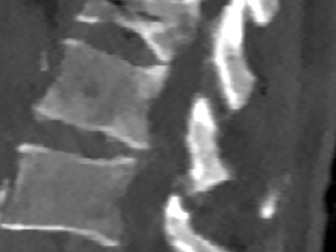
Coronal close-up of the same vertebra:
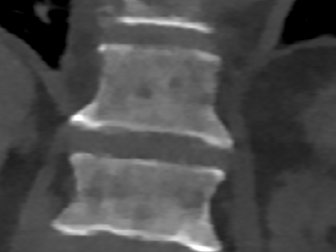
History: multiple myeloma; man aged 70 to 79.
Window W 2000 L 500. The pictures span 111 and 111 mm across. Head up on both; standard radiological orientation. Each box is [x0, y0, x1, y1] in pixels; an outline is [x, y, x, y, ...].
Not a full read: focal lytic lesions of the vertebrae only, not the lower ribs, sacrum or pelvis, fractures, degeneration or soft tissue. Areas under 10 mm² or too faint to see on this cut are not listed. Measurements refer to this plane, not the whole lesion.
Two enlarged CT reformats of a vertebra, sagittal then coronal, 40 keV virtual monoenergetic image; non-contrast, dual-layer spectral CT.
Thoracic and lumbar spine.
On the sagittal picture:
Lytic lesion, 7 x 6 mm, at [79, 77, 99, 97].
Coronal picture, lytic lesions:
7 x 6 mm lytic lesion, at [136, 77, 153, 98]. Lytic lesion, 8 x 4 mm, at [190, 92, 212, 104].
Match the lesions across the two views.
Sagittal [79, 77, 99, 97] matches coronal [136, 77, 153, 98]; AP 7 mm, transverse 6 mm, craniocaudal 7 mm.